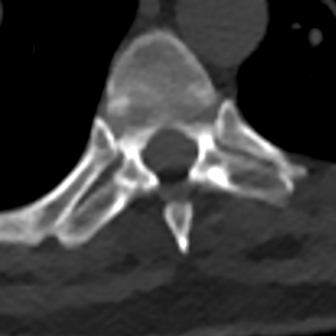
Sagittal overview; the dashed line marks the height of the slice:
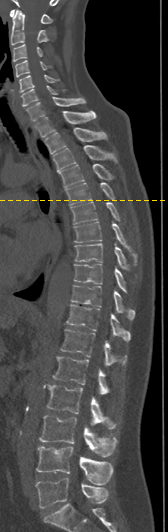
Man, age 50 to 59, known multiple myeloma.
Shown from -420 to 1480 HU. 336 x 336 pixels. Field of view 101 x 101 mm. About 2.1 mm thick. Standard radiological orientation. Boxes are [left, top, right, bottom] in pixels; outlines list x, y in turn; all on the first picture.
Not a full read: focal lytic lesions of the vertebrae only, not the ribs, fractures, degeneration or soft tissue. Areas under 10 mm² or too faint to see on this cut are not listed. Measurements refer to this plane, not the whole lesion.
Top picture: spine CT, axial close-up, virtual monoenergetic reconstruction at 40 keV; low-dose technique without contrast.
The slice cuts parts of T5 and T6.
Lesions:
No focal lytic lesion is marked on this image.